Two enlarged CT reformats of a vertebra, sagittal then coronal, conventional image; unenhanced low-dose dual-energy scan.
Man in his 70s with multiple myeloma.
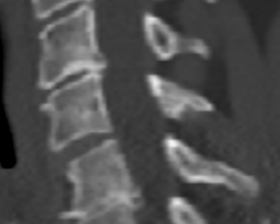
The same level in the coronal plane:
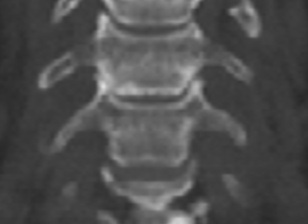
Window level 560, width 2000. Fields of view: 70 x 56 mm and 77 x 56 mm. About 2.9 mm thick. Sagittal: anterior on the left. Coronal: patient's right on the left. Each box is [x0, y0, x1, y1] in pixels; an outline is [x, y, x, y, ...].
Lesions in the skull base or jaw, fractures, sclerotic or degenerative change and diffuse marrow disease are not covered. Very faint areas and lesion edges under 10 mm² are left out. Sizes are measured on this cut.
The pictures show the cervical spine.
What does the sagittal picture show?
No focal lytic lesion is marked on this image.
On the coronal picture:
No lytic lesion is recorded on this cut.